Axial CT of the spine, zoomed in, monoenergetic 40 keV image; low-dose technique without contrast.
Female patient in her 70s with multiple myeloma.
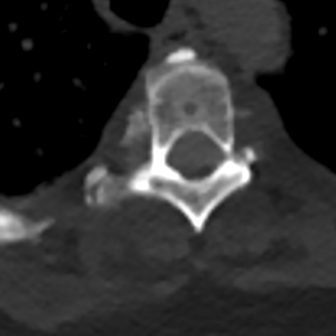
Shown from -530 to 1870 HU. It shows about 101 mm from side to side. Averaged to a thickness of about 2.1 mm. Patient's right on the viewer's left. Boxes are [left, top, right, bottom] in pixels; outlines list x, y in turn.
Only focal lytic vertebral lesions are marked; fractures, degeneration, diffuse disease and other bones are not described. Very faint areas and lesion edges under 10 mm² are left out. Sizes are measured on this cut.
Region: thoracic spine.
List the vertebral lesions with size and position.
- Focal lytic lesion, 1.1 x 0.5 cm, seen as 2 separate areas, of which the first was measured, [159, 89, 176, 124] and [185, 102, 197, 114].